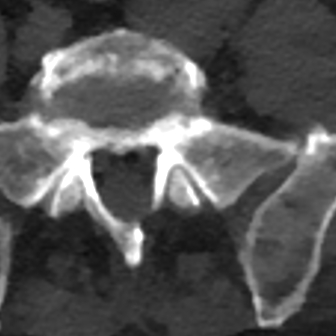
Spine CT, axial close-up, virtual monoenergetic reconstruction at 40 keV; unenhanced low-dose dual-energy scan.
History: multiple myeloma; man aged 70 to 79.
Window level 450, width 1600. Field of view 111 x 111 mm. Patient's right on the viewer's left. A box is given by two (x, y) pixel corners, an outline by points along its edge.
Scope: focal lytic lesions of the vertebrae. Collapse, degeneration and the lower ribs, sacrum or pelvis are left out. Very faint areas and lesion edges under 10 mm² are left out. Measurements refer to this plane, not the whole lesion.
Lumbar spine.
Vertebra: (39, 28)-(201, 213).
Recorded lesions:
No lytic lesion was outlined on this cut.